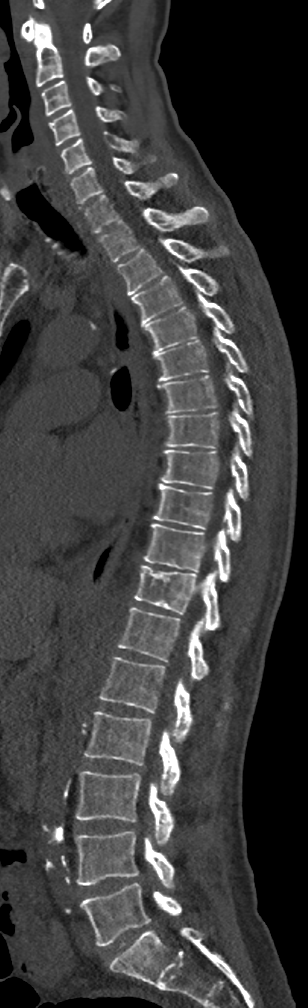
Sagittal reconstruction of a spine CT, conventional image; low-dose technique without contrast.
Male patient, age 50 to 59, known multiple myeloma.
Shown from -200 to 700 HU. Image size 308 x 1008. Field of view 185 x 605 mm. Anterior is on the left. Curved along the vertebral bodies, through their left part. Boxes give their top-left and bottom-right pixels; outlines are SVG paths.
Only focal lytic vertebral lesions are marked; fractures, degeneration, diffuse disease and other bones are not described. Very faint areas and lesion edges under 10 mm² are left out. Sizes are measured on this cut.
Vertebrae in view: C1 to L5.
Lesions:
| Finding | Size | Location |
|---|---|---|
| osteolytic lesion | 10 x 5 mm | x1=42 y1=49 x2=49 y2=64 |
| osteolytic lesion | 7 x 3 mm | x1=183 y1=426 x2=188 y2=436 |
| osteolytic lesion | 13 x 10 mm | x1=171 y1=495 x2=190 y2=512 |
| osteolytic lesion | 5 x 3 mm | x1=154 y1=618 x2=160 y2=624 |
| osteolytic lesion | 11 x 4 mm | x1=133 y1=905 x2=140 y2=922 |